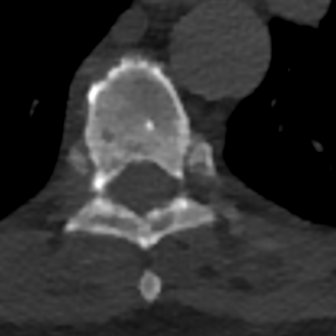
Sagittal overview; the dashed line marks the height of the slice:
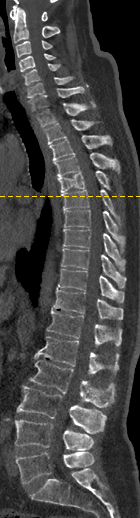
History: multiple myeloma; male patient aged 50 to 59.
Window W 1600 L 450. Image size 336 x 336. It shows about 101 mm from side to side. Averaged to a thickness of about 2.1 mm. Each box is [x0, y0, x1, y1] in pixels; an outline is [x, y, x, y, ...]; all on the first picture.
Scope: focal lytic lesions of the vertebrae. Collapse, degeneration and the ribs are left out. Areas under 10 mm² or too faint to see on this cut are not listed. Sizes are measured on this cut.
First image: axial CT slice, enlarged on the vertebra, virtual monoenergetic reconstruction at 40 keV; unenhanced low-dose dual-energy scan.
Levels in the slice: T5 and T6.
Recorded lesions:
No lytic lesion was outlined on this cut.